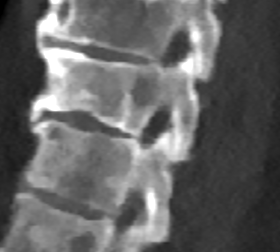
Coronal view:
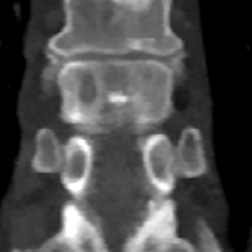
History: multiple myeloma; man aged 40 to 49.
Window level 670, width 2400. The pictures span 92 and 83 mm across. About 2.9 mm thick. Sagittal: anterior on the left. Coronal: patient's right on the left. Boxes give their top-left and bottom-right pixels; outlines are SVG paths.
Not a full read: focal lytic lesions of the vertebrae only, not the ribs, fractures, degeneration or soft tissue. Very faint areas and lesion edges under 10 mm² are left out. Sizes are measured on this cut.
Two enlarged CT reformats of a vertebra, sagittal then coronal, virtual monoenergetic reconstruction at 40 keV; low-dose, no contrast.
Region: thoracic spine.
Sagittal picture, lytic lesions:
- 9 x 6 mm osteolytic lesion, outline M140 78L147 79L150 90V102L145 105L136 104L131 93L137 79Z.
- Partly shown osteolytic lesion, outline M81 235L91 237L89 250L72 251V239Z.
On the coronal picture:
- 10 x 5 mm osteolytic lesion, outline M84 74L91 75L95 81V98L89 102L81 98V77Z.
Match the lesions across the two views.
The lesion at x1=131 y1=78 x2=150 y2=105 (sagittal) is the one at x1=81 y1=74 x2=95 y2=102 (coronal): 6 mm front to back, 5 mm side to side, 9 mm tall.